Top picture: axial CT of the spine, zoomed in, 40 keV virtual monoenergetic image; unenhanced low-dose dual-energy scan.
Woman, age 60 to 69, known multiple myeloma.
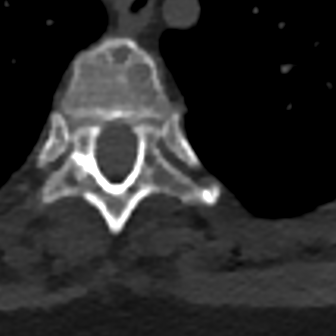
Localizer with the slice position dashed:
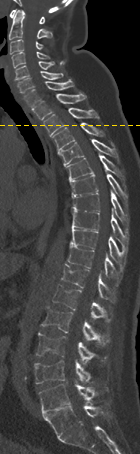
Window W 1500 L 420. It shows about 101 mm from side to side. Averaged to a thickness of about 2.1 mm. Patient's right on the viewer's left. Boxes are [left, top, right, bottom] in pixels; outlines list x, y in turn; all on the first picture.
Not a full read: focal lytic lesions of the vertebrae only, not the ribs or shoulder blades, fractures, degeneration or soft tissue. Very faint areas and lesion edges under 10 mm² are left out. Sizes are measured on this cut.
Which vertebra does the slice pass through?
Levels in the slice: T2 and T3.
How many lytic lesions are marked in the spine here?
One focal osteolytic lesion.
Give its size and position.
0.5 x 0.4 cm focal osteolytic lesion, at [112, 48, 127, 63].